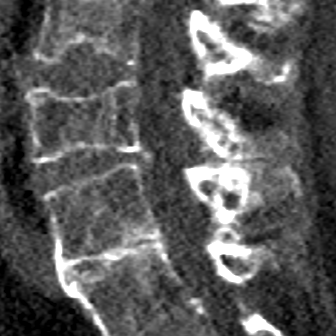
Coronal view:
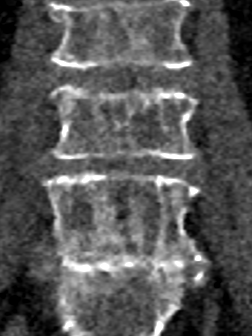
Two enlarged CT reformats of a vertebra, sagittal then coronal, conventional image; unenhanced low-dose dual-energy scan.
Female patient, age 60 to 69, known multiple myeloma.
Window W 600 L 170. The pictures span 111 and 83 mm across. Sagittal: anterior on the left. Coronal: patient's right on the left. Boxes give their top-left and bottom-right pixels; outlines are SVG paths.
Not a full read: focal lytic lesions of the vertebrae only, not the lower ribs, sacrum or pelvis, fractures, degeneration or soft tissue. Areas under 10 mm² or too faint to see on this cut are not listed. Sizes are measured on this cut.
Region: lumbar spine.
The pictures are centered on L4. Also in view: L1, L2, L3 and L5.
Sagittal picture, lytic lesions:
- 16 mm focal osteolytic lesion, at x1=39 y1=100 x2=69 y2=147.
- 9 mm focal osteolytic lesion, at x1=116 y1=109 x2=129 y2=136.
- 21 mm focal osteolytic lesion, in 3 parts (size of the first), x1=96 y1=170 x2=144 y2=230, x1=65 y1=207 x2=89 y2=244 and x1=82 y1=189 x2=89 y2=202.
- 12 mm focal osteolytic lesion, at x1=156 y1=276 x2=183 y2=304.
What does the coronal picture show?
- 10 mm focal osteolytic lesion, at x1=151 y1=29 x2=172 y2=57.
- 13 mm focal osteolytic lesion, at x1=132 y1=110 x2=161 y2=147.
- 17 mm focal osteolytic lesion, at x1=60 y1=185 x2=93 y2=235.
- 23 mm focal osteolytic lesion, at x1=109 y1=179 x2=159 y2=240.
- 8 mm focal osteolytic lesion, at x1=166 y1=220 x2=177 y2=243.
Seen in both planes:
Sagittal x1=116 y1=109 x2=129 y2=136 matches coronal x1=132 y1=110 x2=161 y2=147; AP 4 mm, transverse 10 mm, craniocaudal 12 mm.